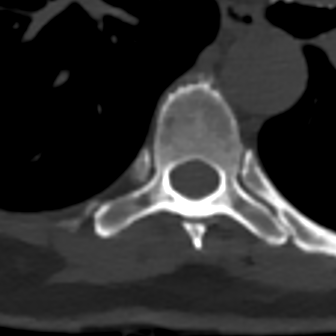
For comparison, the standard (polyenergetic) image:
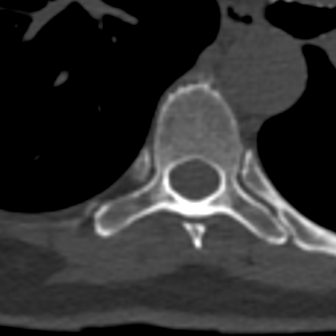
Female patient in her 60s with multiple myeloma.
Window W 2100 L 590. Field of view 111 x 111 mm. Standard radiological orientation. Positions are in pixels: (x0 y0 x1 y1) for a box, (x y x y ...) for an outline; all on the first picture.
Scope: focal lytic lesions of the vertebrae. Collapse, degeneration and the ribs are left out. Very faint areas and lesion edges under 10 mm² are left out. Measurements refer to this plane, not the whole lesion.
First image: spine CT, axial close-up, monoenergetic 40 keV image; low-dose technique without contrast.
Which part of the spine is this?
Region: thoracic spine.
The vertebra's cross-section is at (95 81 286 243).
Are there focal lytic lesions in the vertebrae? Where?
No lytic lesion was outlined on this cut.